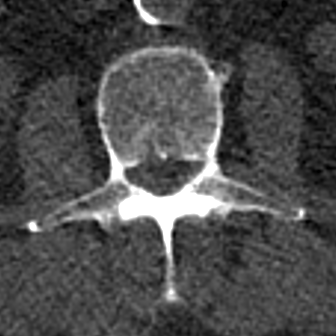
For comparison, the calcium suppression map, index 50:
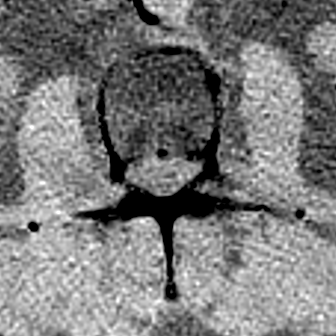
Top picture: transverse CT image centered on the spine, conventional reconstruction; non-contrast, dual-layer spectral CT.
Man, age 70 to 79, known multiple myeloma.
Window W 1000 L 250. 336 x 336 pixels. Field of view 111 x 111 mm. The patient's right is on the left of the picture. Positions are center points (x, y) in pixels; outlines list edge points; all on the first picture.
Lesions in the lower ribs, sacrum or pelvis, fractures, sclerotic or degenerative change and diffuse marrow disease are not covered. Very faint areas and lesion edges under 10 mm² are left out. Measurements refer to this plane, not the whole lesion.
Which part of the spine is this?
Lumbar spine.
The slice passes through L2.
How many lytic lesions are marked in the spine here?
No lytic lesion was outlined on this cut.